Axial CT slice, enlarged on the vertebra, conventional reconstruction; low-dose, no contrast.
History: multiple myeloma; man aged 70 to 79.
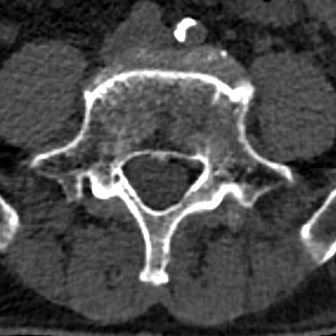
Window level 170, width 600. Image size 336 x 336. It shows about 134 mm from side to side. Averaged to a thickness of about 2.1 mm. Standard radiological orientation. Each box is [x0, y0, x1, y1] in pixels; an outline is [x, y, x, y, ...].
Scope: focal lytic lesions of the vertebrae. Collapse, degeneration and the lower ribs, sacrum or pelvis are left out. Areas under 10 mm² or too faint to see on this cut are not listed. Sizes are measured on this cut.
Region: lumbar spine.
Level: L5.
L5 lies at [31, 69, 293, 283].
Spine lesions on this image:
No lytic lesion was outlined on this cut.